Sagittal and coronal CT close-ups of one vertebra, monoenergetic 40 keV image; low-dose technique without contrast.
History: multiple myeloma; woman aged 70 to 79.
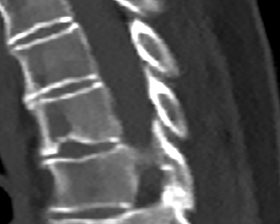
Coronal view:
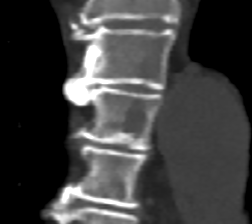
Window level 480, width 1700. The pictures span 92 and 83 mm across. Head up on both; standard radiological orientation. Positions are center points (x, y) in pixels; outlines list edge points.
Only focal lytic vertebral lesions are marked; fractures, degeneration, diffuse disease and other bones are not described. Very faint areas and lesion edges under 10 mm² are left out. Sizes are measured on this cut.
The pictures show the thoracic spine.
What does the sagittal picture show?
12 mm focal lytic lesion, at center (57, 122).
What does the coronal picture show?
- 11 mm focal lytic lesion, at center (134, 117).
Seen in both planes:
The lesion at center (57, 122) (sagittal) is the one at center (134, 117) (coronal): 7 mm front to back, 7 mm side to side, 12 mm tall.